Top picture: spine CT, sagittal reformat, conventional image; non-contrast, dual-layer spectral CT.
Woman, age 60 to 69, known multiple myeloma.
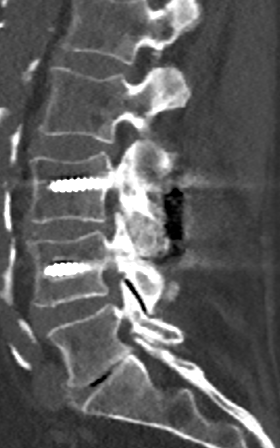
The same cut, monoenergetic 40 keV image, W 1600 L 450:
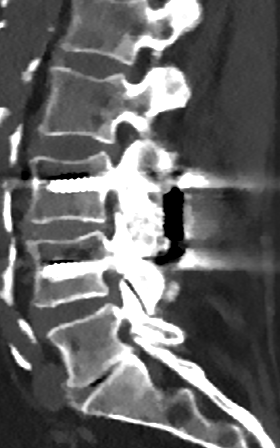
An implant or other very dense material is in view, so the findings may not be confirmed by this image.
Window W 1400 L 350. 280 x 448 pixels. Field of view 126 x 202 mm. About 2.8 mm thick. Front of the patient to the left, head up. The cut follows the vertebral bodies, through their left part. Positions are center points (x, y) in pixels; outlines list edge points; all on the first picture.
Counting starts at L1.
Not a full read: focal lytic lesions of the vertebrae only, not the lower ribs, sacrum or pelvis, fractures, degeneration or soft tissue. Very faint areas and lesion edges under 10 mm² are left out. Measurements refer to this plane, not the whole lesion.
Levels shown: L1 to L5.
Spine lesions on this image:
[{"label": "lytic lesion", "size": "7 by 5 mm", "location": "center (136, 28)"},
{"label": "lytic lesion", "size": "7 by 5 mm", "location": "center (97, 121)"},
{"label": "lytic lesion", "size": "5 by 4 mm", "location": "center (104, 100)"},
{"label": "lytic lesion", "size": "6 by 3 mm", "location": "center (74, 344)"}]